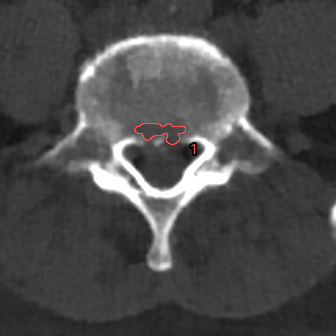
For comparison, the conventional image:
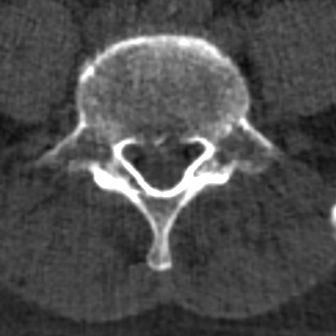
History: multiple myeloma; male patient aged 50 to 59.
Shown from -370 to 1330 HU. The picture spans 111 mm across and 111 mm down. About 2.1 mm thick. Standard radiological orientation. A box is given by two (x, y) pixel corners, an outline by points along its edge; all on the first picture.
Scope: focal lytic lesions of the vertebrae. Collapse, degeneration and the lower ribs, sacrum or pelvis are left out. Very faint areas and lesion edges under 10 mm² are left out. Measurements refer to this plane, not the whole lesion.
First image: transverse CT image centered on the spine, virtual monoenergetic reconstruction at 40 keV; low-dose, no contrast.
Region: lumbar spine.
The vertebra's cross-section is at (42, 36)-(277, 270).
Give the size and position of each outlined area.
1. 1.6 x 0.6 cm lytic lesion, outline (143, 124) (157, 124) (161, 127) (168, 124) (172, 127) (183, 127) (184, 130) (178, 132) (178, 139) (171, 143) (167, 140) (167, 132) (145, 138) (142, 132) (135, 129).